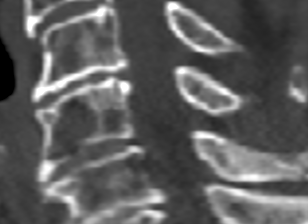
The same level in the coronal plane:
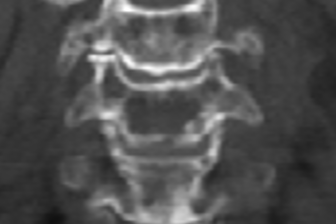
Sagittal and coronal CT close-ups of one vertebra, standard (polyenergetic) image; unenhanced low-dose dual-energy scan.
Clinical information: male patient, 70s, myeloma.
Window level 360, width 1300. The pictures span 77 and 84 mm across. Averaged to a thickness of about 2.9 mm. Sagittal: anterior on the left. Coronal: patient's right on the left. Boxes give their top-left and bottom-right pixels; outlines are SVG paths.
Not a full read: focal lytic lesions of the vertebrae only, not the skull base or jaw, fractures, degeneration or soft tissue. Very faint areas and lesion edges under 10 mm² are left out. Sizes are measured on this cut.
The pictures show the cervical spine.
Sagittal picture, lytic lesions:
[{"label": "focal osteolytic lesion", "size": "5 mm", "location": "in 2 parts (size of the first), x1=63 y1=45 x2=77 y2=64 and x1=96 y1=38 x2=112 y2=50"},
{"label": "focal osteolytic lesion", "size": "16 mm", "location": "x1=51 y1=99 x2=93 y2=159"},
{"label": "focal osteolytic lesion", "size": "5 mm", "location": "x1=106 y1=110 x2=120 y2=130"}]
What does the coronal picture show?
[{"label": "focal osteolytic lesion", "size": "6 mm", "location": "x1=122 y1=16 x2=145 y2=36"},
{"label": "focal osteolytic lesion", "size": "6 mm", "location": "x1=174 y1=16 x2=194 y2=35"},
{"label": "focal osteolytic lesion", "size": "8 mm", "location": "x1=104 y1=69 x2=122 y2=97"},
{"label": "focal osteolytic lesion", "size": "25 mm", "location": "outline M210 79L219 82V89L200 99L196 117L185 122L179 133L167 135L131 131L123 105L135 92L140 91L148 98L159 100L171 91H183L200 97L202 84Z"},
{"label": "focal osteolytic lesion", "size": "7 mm", "location": "x1=146 y1=177 x2=165 y2=202"}]
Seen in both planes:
The lesion at x1=51 y1=99 x2=93 y2=159 (sagittal) is the one at x1=123 y1=79 x2=220 y2=135 (coronal): 11 mm front to back, 24 mm side to side, 15 mm tall.